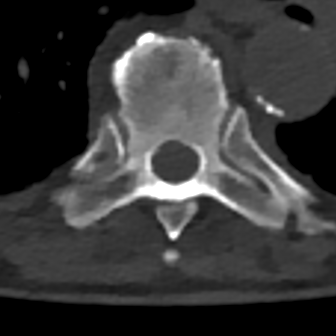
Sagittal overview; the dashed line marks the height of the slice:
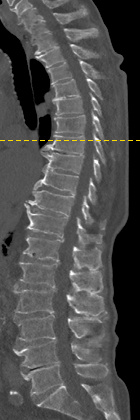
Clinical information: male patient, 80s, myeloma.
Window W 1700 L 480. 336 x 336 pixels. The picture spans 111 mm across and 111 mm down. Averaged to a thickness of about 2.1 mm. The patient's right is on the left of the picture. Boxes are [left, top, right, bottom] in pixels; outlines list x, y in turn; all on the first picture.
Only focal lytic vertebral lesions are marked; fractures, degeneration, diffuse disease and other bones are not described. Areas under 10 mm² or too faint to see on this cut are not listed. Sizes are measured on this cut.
First image: spine CT, axial close-up, virtual monoenergetic reconstruction at 40 keV; low-dose technique without contrast.
Levels in the slice: T6 and T7.
Vertebra: [65, 34, 285, 228].
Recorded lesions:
No focal lytic lesion is marked on this image.